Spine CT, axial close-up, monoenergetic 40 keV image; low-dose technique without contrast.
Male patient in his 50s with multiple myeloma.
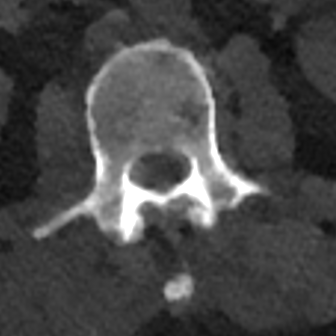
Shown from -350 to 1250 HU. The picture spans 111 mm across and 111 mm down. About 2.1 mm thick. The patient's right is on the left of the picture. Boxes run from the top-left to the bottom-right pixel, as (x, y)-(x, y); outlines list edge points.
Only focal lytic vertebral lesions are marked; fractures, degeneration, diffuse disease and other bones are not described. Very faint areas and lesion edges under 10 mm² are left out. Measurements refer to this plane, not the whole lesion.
Lumbar spine.
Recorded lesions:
9 mm focal osteolytic lesion, outline (184, 101) (204, 108) (199, 117) (199, 123) (194, 127) (186, 118) (178, 114) (182, 111).
Summary: one focal osteolytic lesion.